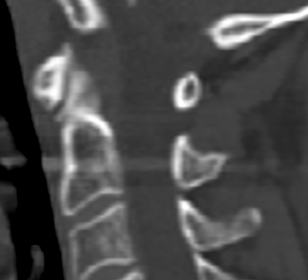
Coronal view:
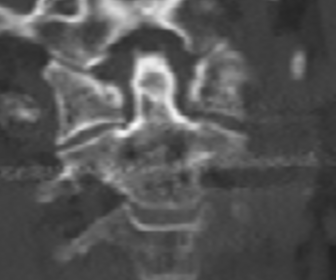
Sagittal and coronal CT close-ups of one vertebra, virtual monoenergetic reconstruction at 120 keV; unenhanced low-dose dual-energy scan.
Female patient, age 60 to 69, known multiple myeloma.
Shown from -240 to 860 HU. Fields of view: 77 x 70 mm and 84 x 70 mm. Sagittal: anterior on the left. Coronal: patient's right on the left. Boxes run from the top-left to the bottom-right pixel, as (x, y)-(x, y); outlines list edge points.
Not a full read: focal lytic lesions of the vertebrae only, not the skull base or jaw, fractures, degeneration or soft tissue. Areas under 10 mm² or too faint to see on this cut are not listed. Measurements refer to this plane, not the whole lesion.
Cervical spine.
Centered on C2. Also in view: C1, C3 and C4.
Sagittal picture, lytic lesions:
[{"label": "lytic lesion", "size": "5 x 4 mm", "location": "(73, 136)-(91, 157)"}]
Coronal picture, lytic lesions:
[{"label": "lytic lesion", "size": "5 x 5 mm", "location": "(169, 138)-(187, 158)"},
{"label": "lytic lesion", "size": "6 x 2 mm", "location": "(123, 224)-(145, 239)"}]
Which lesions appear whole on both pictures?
The lesion at (73, 136)-(91, 157) (sagittal) is the one at (169, 138)-(187, 158) (coronal): 5 mm front to back, 5 mm side to side, 5 mm tall.